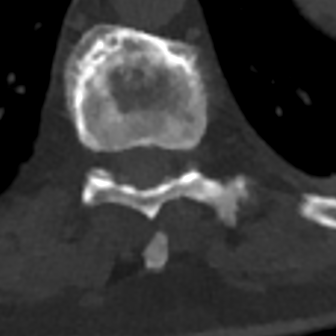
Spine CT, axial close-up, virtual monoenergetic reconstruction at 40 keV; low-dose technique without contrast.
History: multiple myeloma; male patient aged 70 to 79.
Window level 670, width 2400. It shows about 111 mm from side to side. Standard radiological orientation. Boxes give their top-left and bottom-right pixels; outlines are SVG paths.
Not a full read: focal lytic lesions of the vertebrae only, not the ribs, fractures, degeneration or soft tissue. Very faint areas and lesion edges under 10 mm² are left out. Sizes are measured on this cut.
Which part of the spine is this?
The slice lies in the thoracic spine.
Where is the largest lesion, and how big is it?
- Lytic lesion, 20 x 13 mm, outline M158 69L167 71V90L149 106L143 107L136 102L128 112H124L113 95L117 88L110 81L116 75L122 76L127 81L136 71L141 72L145 78H154Z.